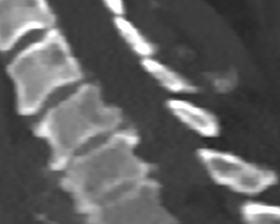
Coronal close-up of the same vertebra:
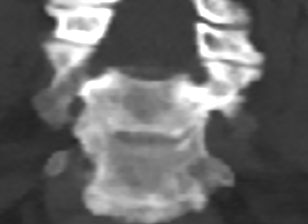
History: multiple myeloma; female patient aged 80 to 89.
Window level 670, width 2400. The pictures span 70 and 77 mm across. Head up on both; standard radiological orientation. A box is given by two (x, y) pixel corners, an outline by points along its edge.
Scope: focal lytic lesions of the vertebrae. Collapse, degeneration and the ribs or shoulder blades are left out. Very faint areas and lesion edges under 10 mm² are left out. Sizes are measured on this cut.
Two enlarged CT reformats of a vertebra, sagittal then coronal, monoenergetic 40 keV image; unenhanced low-dose dual-energy scan.
Cervical and thoracic spine.
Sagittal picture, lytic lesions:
No lytic lesion is recorded on this cut.
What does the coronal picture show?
No focal lytic lesion is marked on this image.